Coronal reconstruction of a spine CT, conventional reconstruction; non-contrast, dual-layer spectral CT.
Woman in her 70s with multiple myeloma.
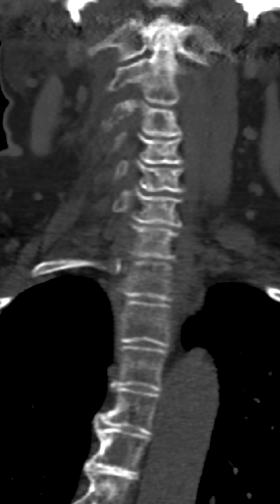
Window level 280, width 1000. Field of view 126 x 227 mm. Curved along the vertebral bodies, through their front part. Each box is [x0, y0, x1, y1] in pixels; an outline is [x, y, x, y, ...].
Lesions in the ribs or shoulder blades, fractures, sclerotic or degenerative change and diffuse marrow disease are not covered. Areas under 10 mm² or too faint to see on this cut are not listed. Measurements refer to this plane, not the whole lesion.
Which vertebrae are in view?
Vertebrae in view: C1 to T6.
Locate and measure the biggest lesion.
14 mm osteolytic lesion, at [105, 438, 128, 463].
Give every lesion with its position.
6 mm osteolytic lesion, at [154, 114, 164, 127].
10 mm osteolytic lesion, at [127, 406, 144, 423].
14 mm osteolytic lesion, at [105, 438, 128, 463].
4 mm osteolytic lesion, at [134, 439, 141, 446].